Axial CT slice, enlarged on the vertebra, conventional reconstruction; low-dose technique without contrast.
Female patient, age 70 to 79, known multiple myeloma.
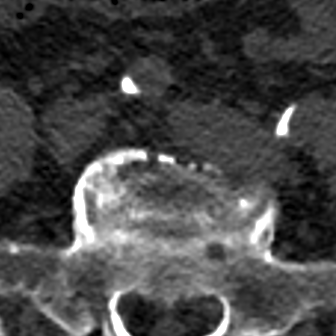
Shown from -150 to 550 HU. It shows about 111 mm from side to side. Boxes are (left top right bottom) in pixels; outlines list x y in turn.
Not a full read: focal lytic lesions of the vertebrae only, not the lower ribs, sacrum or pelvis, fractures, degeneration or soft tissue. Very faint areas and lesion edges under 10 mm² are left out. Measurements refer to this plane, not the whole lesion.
Region: lumbar spine.
The vertebra's cross-section is at (77 149 258 225).
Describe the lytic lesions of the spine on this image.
No focal lytic lesion is marked on this image.